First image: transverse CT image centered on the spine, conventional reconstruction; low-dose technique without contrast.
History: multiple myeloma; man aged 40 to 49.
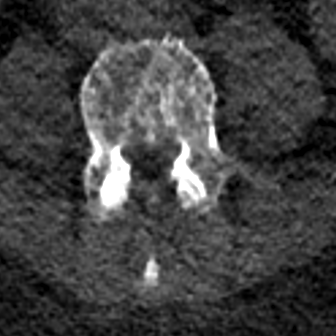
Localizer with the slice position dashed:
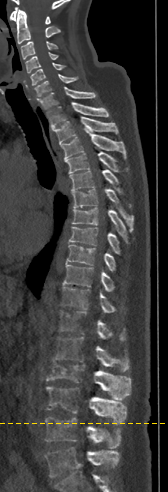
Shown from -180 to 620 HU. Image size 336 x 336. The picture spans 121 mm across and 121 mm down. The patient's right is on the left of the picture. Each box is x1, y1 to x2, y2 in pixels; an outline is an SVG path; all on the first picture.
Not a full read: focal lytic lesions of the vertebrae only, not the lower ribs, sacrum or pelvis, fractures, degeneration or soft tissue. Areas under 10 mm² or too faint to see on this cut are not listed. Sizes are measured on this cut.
The slice cuts parts of L3 and L4.
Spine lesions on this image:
9 x 6 mm osteolytic lesion, at x1=130 y1=118 x2=146 y2=141.
8 x 6 mm osteolytic lesion, at x1=133 y1=48 x2=151 y2=68.
7 x 3 mm osteolytic lesion, at x1=155 y1=133 x2=173 y2=141.
11 x 5 mm osteolytic lesion, in 2 parts (size of the first), x1=171 y1=50 x2=195 y2=75 and x1=177 y1=91 x2=197 y2=128.